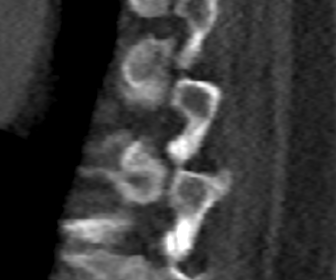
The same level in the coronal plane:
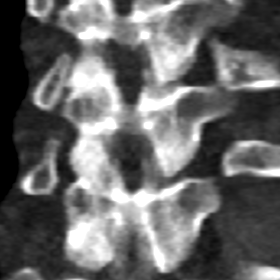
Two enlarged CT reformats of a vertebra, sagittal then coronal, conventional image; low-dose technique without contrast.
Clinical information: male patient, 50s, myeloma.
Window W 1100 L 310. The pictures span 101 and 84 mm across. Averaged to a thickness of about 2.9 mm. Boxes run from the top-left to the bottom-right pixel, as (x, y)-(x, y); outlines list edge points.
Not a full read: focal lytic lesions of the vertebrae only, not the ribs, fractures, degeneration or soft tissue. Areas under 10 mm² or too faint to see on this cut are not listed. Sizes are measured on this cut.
Region: thoracic spine.
Centered on T9. Also in view: T8, T10 and T11.
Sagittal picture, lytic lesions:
Osteolytic lesion, 6 x 6 mm, outline (189, 91) (198, 91) (203, 95) (202, 108) (191, 108) (184, 103) (183, 99).
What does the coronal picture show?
Osteolytic lesion, 9 x 5 mm, outline (190, 97) (199, 99) (204, 106) (193, 114) (180, 113) (177, 108) (181, 101).
Osteolytic lesion, 6 x 4 mm, at (73, 193)-(86, 212).
Osteolytic lesion, 4 x 3 mm, at (180, 197)-(194, 208).
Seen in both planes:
Sagittal (183, 91)-(204, 109) matches coronal (177, 97)-(205, 114); AP 6 mm, transverse 8 mm, craniocaudal 6 mm.